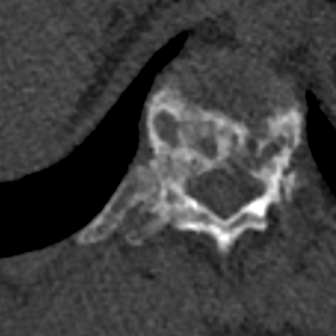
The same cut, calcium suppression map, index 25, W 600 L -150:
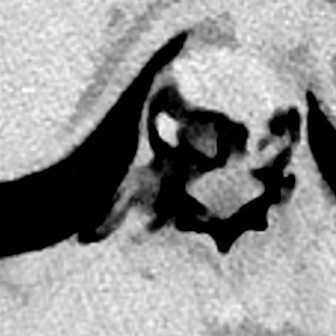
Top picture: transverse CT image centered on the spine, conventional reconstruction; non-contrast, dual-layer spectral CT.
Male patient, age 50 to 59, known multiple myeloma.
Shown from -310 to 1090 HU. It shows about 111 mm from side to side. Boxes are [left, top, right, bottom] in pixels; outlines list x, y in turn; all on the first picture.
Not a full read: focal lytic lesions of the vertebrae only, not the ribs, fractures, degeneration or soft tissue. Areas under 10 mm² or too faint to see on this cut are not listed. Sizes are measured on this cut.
Thoracic spine.
Vertebra: [127, 86, 302, 250].
Spine lesions on this image:
12 x 7 mm osteolytic lesion, at [155, 113, 178, 146]. Osteolytic lesion, 7 x 5 mm, at [198, 139, 217, 156]. Osteolytic lesion, 17 x 9 mm, outline [249, 139, 255, 140, 255, 154, 258, 157, 272, 142, 279, 147, 262, 163, 240, 171, 236, 170, 230, 161, 240, 164, 250, 154, 247, 148].
Total: three osteolytic lesions. The largest measures 17 x 9 mm.